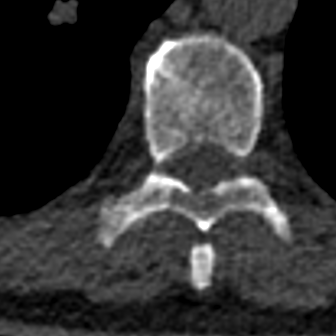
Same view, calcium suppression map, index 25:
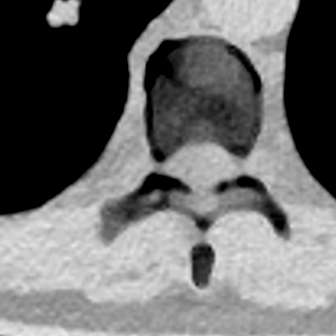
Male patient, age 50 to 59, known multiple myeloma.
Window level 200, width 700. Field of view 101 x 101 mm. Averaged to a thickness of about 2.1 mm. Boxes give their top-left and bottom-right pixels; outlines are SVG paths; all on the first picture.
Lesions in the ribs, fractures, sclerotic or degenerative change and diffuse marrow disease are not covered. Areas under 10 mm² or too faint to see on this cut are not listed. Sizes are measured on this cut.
Top picture: axial CT slice, enlarged on the vertebra, standard (polyenergetic) image; non-contrast, dual-layer spectral CT.
Thoracic spine.
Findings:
| Label | Size on this cut | Position |
|---|---|---|
| osteolytic lesion | 9 mm | x1=192 y1=195 x2=220 y2=210 |